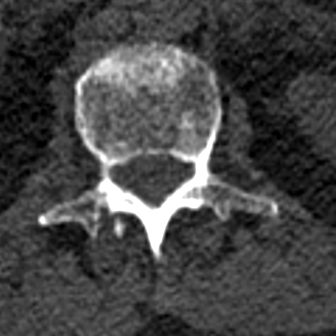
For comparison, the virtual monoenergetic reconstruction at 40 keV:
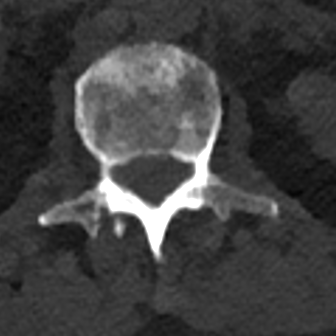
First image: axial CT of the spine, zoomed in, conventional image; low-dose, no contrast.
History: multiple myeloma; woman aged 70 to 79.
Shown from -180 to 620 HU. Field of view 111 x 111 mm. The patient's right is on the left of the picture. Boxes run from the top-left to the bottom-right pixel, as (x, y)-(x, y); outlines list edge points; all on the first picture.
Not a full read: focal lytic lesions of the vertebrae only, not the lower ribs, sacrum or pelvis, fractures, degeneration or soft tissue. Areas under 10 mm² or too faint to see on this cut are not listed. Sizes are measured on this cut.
The slice lies in the lumbar spine.
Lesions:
[{"label": "focal osteolytic lesion", "size": "7 by 2 mm", "location": "(75, 202)-(93, 212)"},
{"label": "focal osteolytic lesion", "size": "11 by 8 mm", "location": "outline (181, 77) (186, 83) (188, 77) (200, 82) (199, 94) (203, 96) (203, 101) (191, 98) (188, 107) (187, 90) (179, 92)"}]